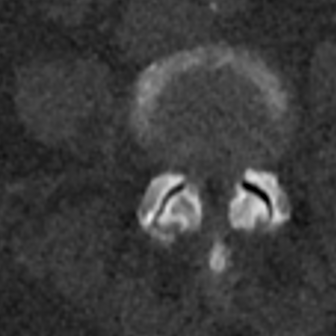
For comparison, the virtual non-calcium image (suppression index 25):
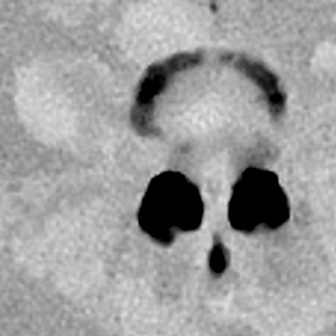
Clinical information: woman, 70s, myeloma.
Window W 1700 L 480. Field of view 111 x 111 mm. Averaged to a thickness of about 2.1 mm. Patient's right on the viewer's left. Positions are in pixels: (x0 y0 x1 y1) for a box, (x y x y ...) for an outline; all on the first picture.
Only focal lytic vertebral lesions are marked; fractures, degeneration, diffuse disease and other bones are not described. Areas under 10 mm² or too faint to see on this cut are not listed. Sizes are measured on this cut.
Top picture: spine CT, axial close-up, conventional image; low-dose technique without contrast.
The slice lies in the lumbar spine.
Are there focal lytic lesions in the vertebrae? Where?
No focal lytic lesion is marked on this image.